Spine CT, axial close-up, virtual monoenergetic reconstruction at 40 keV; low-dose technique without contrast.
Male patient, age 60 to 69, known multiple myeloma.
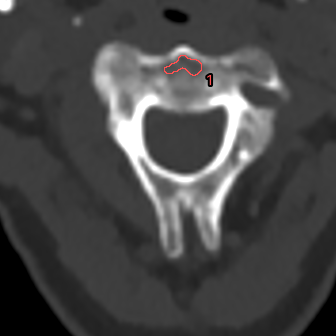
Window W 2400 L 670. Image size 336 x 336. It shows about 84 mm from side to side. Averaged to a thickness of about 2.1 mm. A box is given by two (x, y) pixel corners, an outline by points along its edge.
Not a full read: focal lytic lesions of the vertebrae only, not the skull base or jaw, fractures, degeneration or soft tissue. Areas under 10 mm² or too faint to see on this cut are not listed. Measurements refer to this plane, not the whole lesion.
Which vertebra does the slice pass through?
The slice passes through C2.
The vertebra's cross-section is at (91, 44)-(284, 256).
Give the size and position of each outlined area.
1. Lytic lesion, 0.9 x 0.4 cm, outline (181, 56) (197, 61) (200, 69) (193, 74) (182, 66) (167, 72) (165, 68) (176, 63).